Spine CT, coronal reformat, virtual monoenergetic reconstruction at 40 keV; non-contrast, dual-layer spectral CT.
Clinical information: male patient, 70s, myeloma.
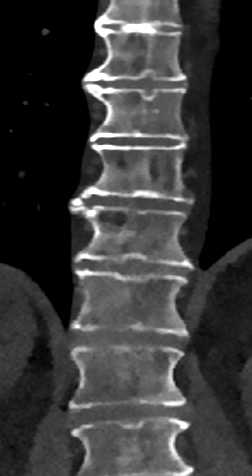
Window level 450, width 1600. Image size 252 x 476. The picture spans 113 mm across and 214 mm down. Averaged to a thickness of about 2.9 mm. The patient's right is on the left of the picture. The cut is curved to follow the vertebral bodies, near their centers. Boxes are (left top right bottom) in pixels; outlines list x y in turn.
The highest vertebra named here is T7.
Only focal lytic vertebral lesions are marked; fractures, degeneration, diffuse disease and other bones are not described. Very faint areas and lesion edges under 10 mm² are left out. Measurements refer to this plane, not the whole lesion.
The image shows T7 to L2.
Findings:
- 10 mm focal osteolytic lesion, in 2 parts (size of the first), (126 33 146 51) and (130 56 145 71).
- 6 mm focal osteolytic lesion, at (127 96 139 102).
- 5 mm focal osteolytic lesion, at (117 156 124 166).
- 18 mm focal osteolytic lesion, in 2 parts (size of the first), outline (166 152 172 153 172 165 174 167 174 179 170 190 165 190 164 188 167 177 162 164) and (149 156 159 181).
- 7 mm focal osteolytic lesion, in 2 parts (size of the first), (112 212 125 225) and (100 212 110 220).
- 7 mm focal osteolytic lesion, at (154 352 168 362).
- 6 mm focal osteolytic lesion, at (143 454 154 461).